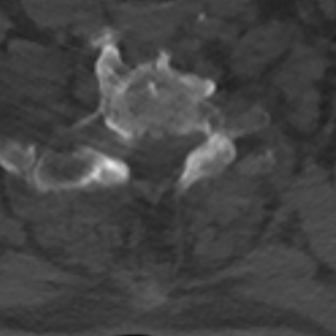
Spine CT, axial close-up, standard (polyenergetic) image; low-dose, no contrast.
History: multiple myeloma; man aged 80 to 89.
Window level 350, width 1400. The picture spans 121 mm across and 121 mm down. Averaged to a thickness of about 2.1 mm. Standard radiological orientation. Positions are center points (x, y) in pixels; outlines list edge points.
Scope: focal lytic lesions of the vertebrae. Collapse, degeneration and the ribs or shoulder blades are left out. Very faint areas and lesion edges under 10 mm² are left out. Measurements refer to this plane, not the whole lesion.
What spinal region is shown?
The slice lies in the cervical and thoracic spine.
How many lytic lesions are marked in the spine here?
One lytic lesion.
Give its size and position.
- 12 mm lytic lesion, at center (67, 169).